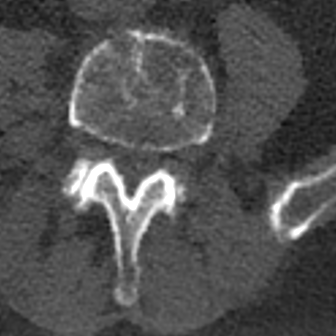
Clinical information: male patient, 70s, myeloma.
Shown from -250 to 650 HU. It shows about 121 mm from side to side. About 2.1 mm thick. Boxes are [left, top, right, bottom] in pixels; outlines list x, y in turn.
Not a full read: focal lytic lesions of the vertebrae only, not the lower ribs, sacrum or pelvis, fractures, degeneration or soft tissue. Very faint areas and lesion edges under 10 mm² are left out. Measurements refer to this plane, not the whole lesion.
Axial CT slice, enlarged on the vertebra, monoenergetic 80 keV image; non-contrast, dual-layer spectral CT.
Region: lumbar spine.
Vertebra: [69, 29, 214, 304].
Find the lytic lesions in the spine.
- Osteolytic lesion, 20 mm, seen as 2 separate areas, of which the first was measured, outline [100, 58, 109, 60, 102, 70, 111, 72, 114, 91, 122, 99, 122, 105, 106, 113, 94, 105, 94, 102, 101, 97, 104, 89, 85, 79, 91, 72, 99, 69] and [115, 66, 125, 75].
- Osteolytic lesion, 8 mm, at [112, 39, 130, 57].
- Osteolytic lesion, 22 mm, seen as 3 separate areas, of which the first was measured, [145, 42, 203, 89], outline [190, 104, 193, 106, 193, 115, 182, 124, 187, 132, 186, 138, 180, 138, 167, 144, 152, 144, 148, 141, 139, 144, 135, 141, 127, 141, 118, 129, 118, 124, 123, 120, 149, 119, 152, 126, 164, 126, 170, 118, 181, 120, 186, 115] and [199, 112, 211, 122].
- Osteolytic lesion, 6 mm, at [126, 267, 133, 282].